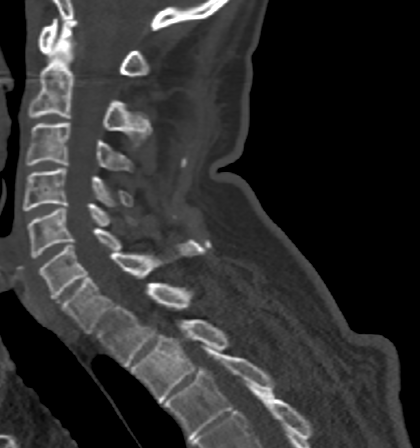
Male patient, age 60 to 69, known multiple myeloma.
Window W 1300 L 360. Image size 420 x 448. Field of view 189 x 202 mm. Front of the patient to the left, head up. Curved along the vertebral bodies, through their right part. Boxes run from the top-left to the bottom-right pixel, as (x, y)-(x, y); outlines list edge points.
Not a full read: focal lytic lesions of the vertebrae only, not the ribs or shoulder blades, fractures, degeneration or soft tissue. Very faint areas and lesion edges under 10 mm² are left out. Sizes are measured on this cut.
Sagittal CT reformat of the spine, conventional image; non-contrast, dual-layer spectral CT.
The image shows C1 to T4.
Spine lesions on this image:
Osteolytic lesion, 5 x 3 mm, at (29, 192)-(36, 202). 7 x 3 mm osteolytic lesion, at (34, 224)-(41, 238). Osteolytic lesion, 15 x 8 mm, outline (114, 317) (118, 319) (128, 317) (130, 319) (125, 327) (120, 328) (113, 335) (114, 341) (106, 341) (103, 338) (104, 330). 7 x 3 mm osteolytic lesion, at (197, 396)-(208, 406).
Total: four osteolytic lesions. The largest measures 15 x 8 mm.